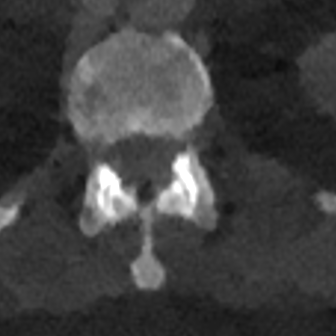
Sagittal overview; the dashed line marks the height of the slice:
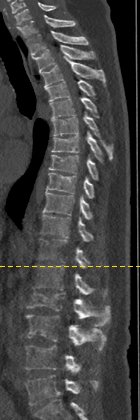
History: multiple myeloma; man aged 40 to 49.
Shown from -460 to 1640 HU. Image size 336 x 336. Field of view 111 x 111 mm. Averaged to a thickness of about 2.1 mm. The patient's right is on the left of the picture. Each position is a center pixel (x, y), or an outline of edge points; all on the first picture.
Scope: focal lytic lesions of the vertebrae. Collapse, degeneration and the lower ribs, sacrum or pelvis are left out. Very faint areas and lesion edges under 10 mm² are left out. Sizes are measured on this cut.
Top picture: axial CT slice, enlarged on the vertebra, 40 keV virtual monoenergetic image; unenhanced low-dose dual-energy scan.
The slice cuts parts of T12 and L1.
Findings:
No focal lytic lesion is marked on this image.